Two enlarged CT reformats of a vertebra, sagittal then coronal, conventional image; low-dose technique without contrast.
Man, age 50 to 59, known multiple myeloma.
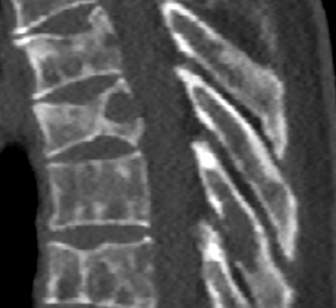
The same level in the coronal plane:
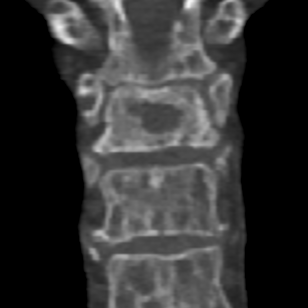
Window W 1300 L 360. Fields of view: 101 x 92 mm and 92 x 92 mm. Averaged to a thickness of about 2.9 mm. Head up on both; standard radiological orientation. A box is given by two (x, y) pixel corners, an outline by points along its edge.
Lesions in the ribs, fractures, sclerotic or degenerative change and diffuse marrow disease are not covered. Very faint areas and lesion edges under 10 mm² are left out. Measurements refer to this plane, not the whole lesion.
The pictures show the thoracic spine.
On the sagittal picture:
Partly shown focal lytic lesion, at (23, 0)-(52, 16). Focal lytic lesion, 1.1 x 0.7 cm, in 2 parts (size of the first), (57, 39)-(81, 74) and (43, 70)-(58, 83); attenuation near 160 HU. Focal lytic lesion, 1.1 x 0.9 cm, at (105, 92)-(140, 124); attenuation near 70 HU. 0.6 x 0.5 cm focal lytic lesion, at (107, 203)-(123, 219). Focal lytic lesion, 1.3 x 0.9 cm, at (223, 226)-(257, 266); attenuation near 40 HU. Focal lytic lesion, 1.6 x 0.9 cm, in 2 parts (size of the first), outline (94, 262) (104, 263) (114, 291) (127, 292) (129, 302) (119, 302) (113, 291) (107, 297) (94, 297) (100, 276) (95, 271) and (59, 270)-(78, 300); attenuation near 90 HU. 0.6 x 0.4 cm focal lytic lesion, at (137, 246)-(156, 262).
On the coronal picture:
1.6 x 0.9 cm focal lytic lesion, at (128, 102)-(182, 133); attenuation near 70 HU. Focal lytic lesion, 0.9 x 0.4 cm, at (109, 207)-(121, 235). Focal lytic lesion, 0.5 x 0.3 cm, at (154, 214)-(163, 229). 0.5 x 0.4 cm focal lytic lesion, at (174, 212)-(189, 227). Focal lytic lesion, 1.1 x 0.4 cm, at (193, 170)-(208, 205). Partly shown focal lytic lesion, at (115, 263)-(153, 307); attenuation near 80 HU. Focal lytic lesion, 0.7 x 0.5 cm, at (175, 260)-(192, 282). Focal lytic lesion, 0.7 x 0.4 cm, at (200, 254)-(212, 276).
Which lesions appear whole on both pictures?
The lesion at (105, 92)-(140, 124) (sagittal) is the one at (128, 102)-(182, 133) (coronal): 11 mm front to back, 16 mm side to side, 10 mm tall.
The lesion at (107, 203)-(123, 219) (sagittal) is the one at (154, 214)-(163, 229) (coronal): 5 mm front to back, 3 mm side to side, 5 mm tall.